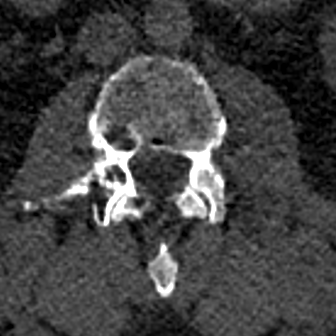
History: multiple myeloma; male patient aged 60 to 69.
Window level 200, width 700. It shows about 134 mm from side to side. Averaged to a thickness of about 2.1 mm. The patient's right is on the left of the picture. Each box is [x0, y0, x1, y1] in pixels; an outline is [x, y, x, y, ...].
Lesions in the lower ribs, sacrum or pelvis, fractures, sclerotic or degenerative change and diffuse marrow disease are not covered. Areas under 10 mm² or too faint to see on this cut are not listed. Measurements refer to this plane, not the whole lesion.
Axial CT slice, enlarged on the vertebra, standard (polyenergetic) image; unenhanced low-dose dual-energy scan.
Region: lumbar spine.
Findings:
12 by 8 mm focal lytic lesion, in 2 parts (size of the first), [107, 126, 132, 149] and [92, 182, 106, 217]. Focal lytic lesion, 9 by 6 mm, at [187, 116, 206, 136].
Summary: two focal lytic lesions. Largest: 12 by 8 mm.